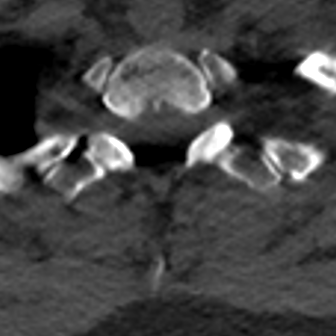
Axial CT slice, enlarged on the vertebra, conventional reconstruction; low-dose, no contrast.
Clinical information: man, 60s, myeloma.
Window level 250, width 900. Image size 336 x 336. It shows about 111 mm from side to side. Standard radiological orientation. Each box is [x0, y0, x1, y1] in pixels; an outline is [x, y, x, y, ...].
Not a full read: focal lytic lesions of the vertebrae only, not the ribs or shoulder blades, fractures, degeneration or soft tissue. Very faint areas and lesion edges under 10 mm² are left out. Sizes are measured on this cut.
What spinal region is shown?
Region: thoracic spine.
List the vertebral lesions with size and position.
Osteolytic lesion, 7 x 4 mm, at [121, 64, 137, 80].